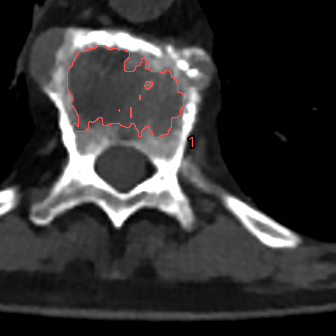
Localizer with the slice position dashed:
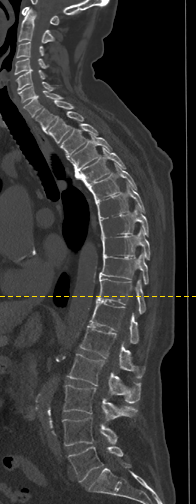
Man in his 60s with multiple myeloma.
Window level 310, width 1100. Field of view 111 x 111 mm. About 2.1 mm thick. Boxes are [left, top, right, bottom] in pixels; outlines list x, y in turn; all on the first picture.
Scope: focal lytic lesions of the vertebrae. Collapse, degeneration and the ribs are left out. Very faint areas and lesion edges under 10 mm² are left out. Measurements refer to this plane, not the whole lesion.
Top picture: spine CT, axial close-up, 40 keV virtual monoenergetic image; non-contrast, dual-layer spectral CT.
This is T11.
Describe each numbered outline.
1. 4.0 x 2.9 cm lytic lesion, outline [98, 46, 128, 52, 125, 72, 133, 72, 142, 59, 151, 72, 169, 72, 182, 105, 179, 114, 170, 118, 166, 133, 154, 136, 145, 125, 139, 135, 134, 122, 104, 124, 101, 116, 89, 120, 84, 130, 74, 130, 79, 115, 68, 88, 68, 70, 80, 52].